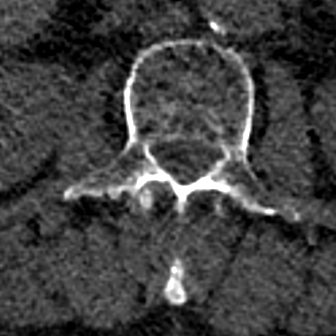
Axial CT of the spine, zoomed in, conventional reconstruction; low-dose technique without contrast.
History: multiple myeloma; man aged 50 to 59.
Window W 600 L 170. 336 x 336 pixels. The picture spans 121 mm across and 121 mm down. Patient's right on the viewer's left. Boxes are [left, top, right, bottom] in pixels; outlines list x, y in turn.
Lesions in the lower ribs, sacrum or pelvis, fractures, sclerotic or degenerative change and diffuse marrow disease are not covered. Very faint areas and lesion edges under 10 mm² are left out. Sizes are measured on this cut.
The slice lies in the lumbar spine.
Levels in the slice: L1 and L2.
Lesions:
Focal lytic lesion, 8 mm, at [141, 120, 158, 135].
Summary: one focal lytic lesion.